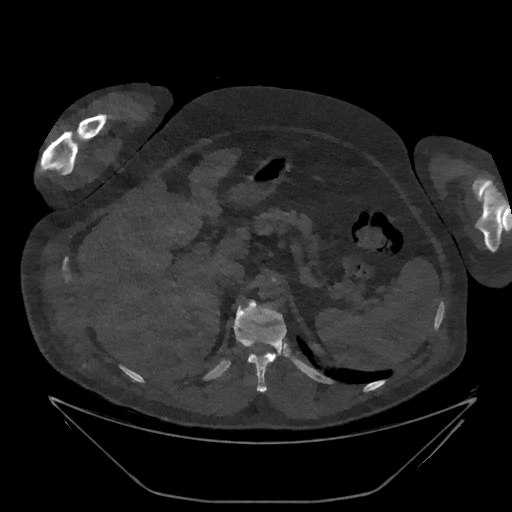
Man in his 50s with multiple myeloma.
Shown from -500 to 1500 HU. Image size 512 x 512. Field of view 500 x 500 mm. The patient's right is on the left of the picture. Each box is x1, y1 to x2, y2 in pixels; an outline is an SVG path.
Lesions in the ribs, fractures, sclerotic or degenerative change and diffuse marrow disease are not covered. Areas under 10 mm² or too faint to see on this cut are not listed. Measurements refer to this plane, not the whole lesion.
Axial CT slice of the trunk, monoenergetic 40 keV image; non-contrast, dual-layer spectral CT.
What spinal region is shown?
Region: thoracic spine.
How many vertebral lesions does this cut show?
Two lytic lesions.
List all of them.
Lytic lesion, 5 mm, at x1=238 y1=328 x2=242 y2=330.
Lytic lesion, 30 mm, at x1=250 y1=319 x2=280 y2=327.